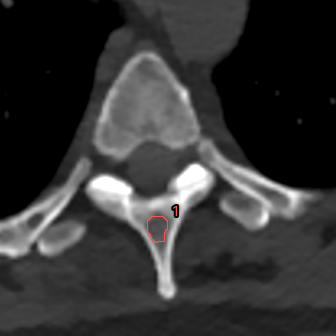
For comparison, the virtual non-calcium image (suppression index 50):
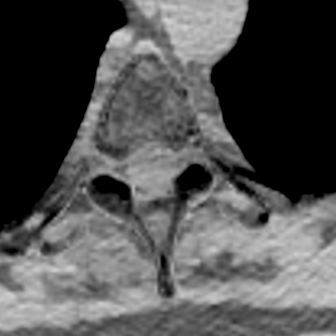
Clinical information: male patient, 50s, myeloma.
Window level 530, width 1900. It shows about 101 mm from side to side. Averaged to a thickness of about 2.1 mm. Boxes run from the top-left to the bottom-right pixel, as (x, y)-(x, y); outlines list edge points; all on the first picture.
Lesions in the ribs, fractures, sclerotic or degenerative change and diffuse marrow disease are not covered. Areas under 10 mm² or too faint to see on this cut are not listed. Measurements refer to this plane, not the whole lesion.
Top picture: axial CT of the spine, zoomed in, virtual monoenergetic reconstruction at 40 keV; low-dose, no contrast.
Region: thoracic spine.
Vertebra: (93, 51)-(212, 297).
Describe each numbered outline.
1. 8 x 6 mm osteolytic lesion, at (148, 217)-(166, 241).